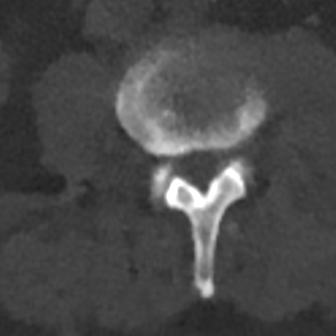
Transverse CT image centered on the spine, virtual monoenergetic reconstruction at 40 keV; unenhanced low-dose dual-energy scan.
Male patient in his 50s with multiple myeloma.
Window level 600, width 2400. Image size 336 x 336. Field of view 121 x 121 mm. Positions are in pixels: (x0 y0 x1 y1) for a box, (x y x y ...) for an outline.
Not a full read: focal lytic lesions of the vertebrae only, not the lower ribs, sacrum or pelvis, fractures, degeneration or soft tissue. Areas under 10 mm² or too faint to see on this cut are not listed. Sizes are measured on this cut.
The slice lies in the lumbar spine.
The vertebra's cross-section is at (116 56 264 296).
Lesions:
No lytic lesion is recorded on this cut.